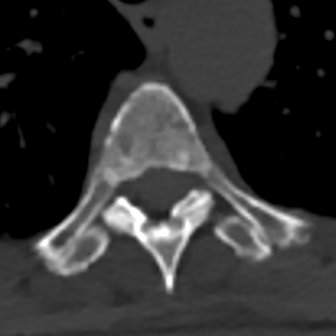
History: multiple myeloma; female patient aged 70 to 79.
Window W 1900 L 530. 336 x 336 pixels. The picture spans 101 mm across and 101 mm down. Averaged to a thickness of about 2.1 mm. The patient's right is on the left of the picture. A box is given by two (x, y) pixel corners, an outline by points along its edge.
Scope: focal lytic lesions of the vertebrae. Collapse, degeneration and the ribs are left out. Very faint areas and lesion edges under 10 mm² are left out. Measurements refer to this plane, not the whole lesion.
Axial CT slice, enlarged on the vertebra, 40 keV virtual monoenergetic image; low-dose, no contrast.
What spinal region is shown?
Region: thoracic spine.
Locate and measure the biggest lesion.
10 by 6 mm lytic lesion, at (156, 112)-(187, 131).
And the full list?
6 by 4 mm lytic lesion, at (117, 135)-(129, 152).
10 by 6 mm lytic lesion, at (156, 112)-(187, 131).